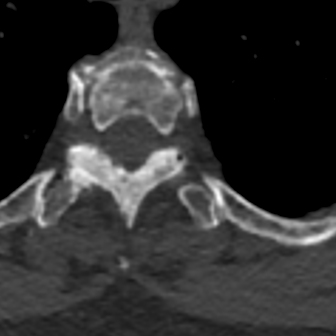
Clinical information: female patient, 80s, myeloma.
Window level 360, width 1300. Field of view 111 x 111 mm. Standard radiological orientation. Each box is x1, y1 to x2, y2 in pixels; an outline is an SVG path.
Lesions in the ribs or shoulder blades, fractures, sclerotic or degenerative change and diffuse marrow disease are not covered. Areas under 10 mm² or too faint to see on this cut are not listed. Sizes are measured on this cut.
Spine CT, axial close-up, standard (polyenergetic) image; non-contrast, dual-layer spectral CT.
Thoracic spine.
The slice cuts parts of T2, T3 and T4.
Lesions:
No lytic lesion is recorded on this cut.